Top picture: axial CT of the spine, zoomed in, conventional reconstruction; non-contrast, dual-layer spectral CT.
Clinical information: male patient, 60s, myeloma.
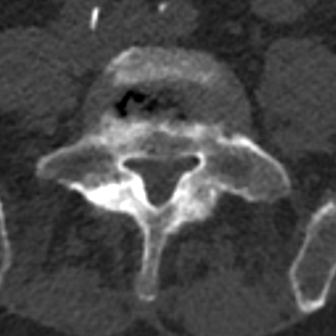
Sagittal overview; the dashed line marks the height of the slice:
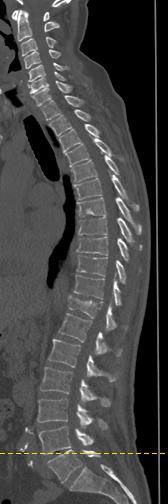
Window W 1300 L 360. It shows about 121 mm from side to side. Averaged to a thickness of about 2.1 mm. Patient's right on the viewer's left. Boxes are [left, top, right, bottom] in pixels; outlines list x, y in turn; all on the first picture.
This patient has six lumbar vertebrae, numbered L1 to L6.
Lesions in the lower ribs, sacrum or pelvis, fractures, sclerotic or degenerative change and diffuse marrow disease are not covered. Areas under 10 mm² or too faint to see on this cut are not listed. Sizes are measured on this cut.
The slice cuts parts of L5 and L6.
The vertebra's cross-section is at [37, 113, 289, 299].
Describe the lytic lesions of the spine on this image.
No focal lytic lesion is marked on this image.